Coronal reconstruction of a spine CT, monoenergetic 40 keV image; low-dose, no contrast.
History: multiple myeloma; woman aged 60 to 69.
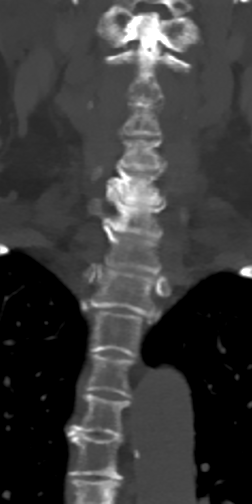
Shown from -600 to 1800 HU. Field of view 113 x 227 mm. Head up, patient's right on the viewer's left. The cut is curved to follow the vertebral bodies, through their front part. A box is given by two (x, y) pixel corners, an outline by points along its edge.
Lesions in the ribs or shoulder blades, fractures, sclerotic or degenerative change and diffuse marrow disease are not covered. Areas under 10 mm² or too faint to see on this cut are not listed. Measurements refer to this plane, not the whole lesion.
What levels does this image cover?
The image shows C1 to T6.
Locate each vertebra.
C1: (98, 6)-(197, 51); C2: (106, 25)-(189, 102); C3: (123, 102)-(160, 135); C4: (119, 141)-(163, 170); C5: (96, 165)-(163, 204); C6: (89, 182)-(186, 237); C7: (104, 225)-(160, 274); T1: (91, 270)-(154, 314); T2: (89, 312)-(141, 354); T3: (85, 356)-(132, 395); T4: (72, 395)-(128, 435); T5: (69, 433)-(120, 478); T6: (72, 480)-(118, 503)
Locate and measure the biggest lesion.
Focal osteolytic lesion, 17 by 12 mm, at (100, 318)-(132, 344).
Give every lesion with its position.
- Focal osteolytic lesion, 17 by 12 mm, at (100, 318)-(132, 344).
- Focal osteolytic lesion, 12 by 9 mm, at (102, 368)-(122, 388).
- Focal osteolytic lesion, 12 by 10 mm, at (89, 402)-(113, 425).
- Focal osteolytic lesion, 13 by 10 mm, at (85, 444)-(107, 469).